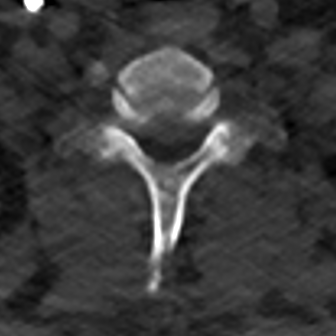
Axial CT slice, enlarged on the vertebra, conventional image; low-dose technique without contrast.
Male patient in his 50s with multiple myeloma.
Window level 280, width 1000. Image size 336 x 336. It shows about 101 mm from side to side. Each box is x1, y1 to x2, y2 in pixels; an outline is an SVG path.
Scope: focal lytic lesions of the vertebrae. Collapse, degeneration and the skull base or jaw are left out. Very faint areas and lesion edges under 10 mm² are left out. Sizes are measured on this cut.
Cervical spine.
The slice cuts parts of C6 and C7.
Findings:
No lytic lesion is recorded on this cut.